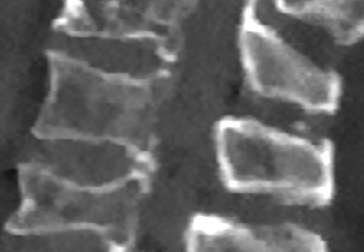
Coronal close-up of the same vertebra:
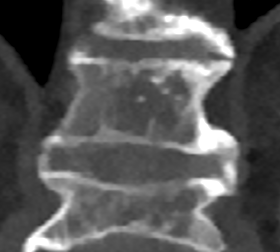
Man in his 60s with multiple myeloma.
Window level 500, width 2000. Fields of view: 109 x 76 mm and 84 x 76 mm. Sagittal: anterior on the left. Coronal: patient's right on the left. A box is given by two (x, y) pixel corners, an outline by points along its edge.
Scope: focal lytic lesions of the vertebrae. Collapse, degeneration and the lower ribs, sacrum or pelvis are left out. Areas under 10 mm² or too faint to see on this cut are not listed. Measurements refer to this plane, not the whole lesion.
Spine CT, one level in sagittal and coronal reformats, virtual monoenergetic reconstruction at 40 keV; unenhanced low-dose dual-energy scan.
Region: thoracic and lumbar spine.
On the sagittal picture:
- Partly shown focal lytic lesion, in 2 parts, (83, 0)-(107, 30) and (126, 0)-(146, 18).
- 1.5 x 1.0 cm focal lytic lesion, at (54, 79)-(87, 127).
- 1.0 x 0.7 cm focal lytic lesion, in 2 parts (size of the first), (35, 183)-(59, 212) and (61, 207)-(79, 221).
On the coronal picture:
- 2.1 x 1.8 cm focal lytic lesion, in 2 parts (size of the first), (113, 70)-(177, 135) and (164, 74)-(187, 96).
- 0.5 x 0.4 cm focal lytic lesion, at (68, 216)-(80, 232).
- 0.5 x 0.4 cm focal lytic lesion, at (120, 210)-(135, 225).
- 1.5 x 1.0 cm focal lytic lesion, outline (183, 188) (197, 192) (197, 203) (186, 214) (187, 233) (173, 235) (178, 213) (164, 212) (162, 204) (172, 202).